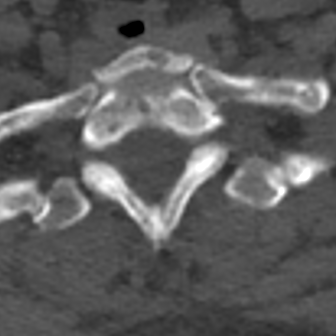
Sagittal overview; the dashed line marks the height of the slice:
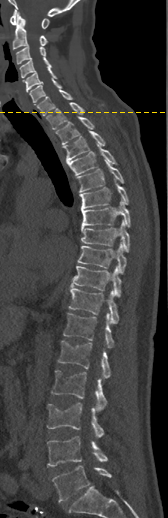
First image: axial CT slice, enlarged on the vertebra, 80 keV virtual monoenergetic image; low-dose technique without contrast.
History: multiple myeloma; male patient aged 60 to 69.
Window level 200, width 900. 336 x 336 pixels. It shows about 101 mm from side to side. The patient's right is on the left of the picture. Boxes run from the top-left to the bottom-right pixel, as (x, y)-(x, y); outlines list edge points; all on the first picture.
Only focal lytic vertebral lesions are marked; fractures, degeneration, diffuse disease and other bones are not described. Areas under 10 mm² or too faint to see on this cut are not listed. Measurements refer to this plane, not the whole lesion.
The slice cuts parts of C7, T1 and T2.
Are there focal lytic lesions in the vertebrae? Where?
6 mm osteolytic lesion, at (147, 50)-(166, 65). 5 mm osteolytic lesion, at (137, 96)-(146, 111).
In all, two osteolytic lesions on this image.